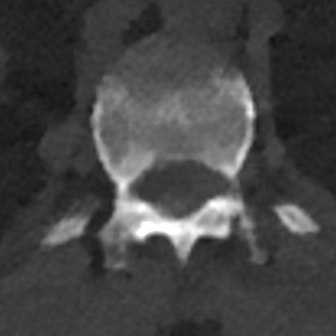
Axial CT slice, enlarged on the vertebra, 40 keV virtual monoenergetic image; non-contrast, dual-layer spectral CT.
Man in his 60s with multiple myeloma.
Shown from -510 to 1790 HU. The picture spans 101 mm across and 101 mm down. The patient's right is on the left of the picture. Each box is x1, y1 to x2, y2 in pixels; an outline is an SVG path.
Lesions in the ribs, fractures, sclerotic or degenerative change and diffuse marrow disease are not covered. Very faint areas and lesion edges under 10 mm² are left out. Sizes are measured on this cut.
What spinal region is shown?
Thoracic spine.
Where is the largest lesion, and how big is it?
No lytic lesion was outlined on this cut.